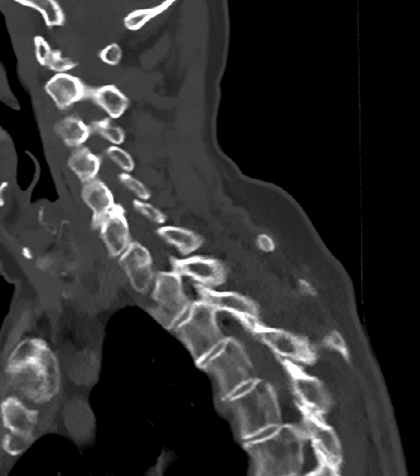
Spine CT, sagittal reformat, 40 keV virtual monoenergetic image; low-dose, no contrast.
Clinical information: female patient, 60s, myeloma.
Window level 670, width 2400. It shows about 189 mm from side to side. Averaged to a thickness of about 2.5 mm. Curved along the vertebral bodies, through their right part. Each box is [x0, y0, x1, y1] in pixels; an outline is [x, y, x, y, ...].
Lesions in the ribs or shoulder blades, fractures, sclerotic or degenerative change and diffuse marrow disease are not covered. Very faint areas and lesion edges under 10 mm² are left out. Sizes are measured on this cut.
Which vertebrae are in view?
The image shows C1 to T6.
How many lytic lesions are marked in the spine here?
Four osteolytic lesions.
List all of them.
8 x 3 mm osteolytic lesion, at [109, 233, 120, 248].
7 x 5 mm osteolytic lesion, at [278, 339, 291, 351].
15 x 8 mm osteolytic lesion, outline [250, 396, 255, 401, 257, 409, 264, 414, 264, 421, 262, 424, 253, 423, 249, 420, 250, 416, 248, 410, 241, 404, 241, 399].
8 x 4 mm osteolytic lesion, in 2 parts (size of the first), [275, 443, 284, 458] and [291, 443, 297, 452].